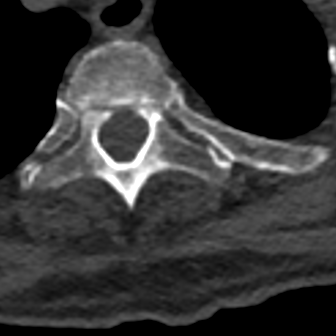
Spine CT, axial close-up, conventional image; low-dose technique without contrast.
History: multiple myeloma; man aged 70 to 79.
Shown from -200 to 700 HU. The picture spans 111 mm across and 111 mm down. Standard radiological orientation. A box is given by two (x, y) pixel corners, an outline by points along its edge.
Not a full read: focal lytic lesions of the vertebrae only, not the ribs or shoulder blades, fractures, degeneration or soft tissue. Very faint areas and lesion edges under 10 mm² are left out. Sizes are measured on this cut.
Thoracic spine.
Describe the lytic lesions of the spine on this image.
No lytic lesion is recorded on this cut.